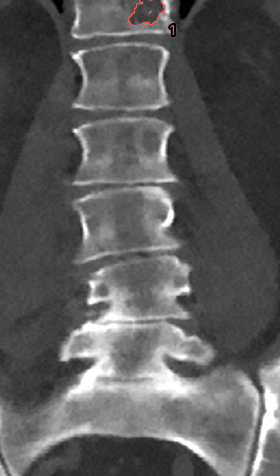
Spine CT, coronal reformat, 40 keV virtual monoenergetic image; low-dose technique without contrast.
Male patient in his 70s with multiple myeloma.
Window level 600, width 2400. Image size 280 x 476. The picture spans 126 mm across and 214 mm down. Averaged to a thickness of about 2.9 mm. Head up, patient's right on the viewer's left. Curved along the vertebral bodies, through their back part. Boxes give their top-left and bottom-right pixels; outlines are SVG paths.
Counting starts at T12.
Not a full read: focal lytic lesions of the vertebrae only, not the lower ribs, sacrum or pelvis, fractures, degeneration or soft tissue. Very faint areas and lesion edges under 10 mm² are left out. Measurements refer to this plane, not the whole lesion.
Levels shown: T12 to L5.
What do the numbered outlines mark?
1. Partly shown focal osteolytic lesion, outline M140 0H160L163 9L151 23L143 21L138 24H133L129 20L135 12L137 5L143 3Z.